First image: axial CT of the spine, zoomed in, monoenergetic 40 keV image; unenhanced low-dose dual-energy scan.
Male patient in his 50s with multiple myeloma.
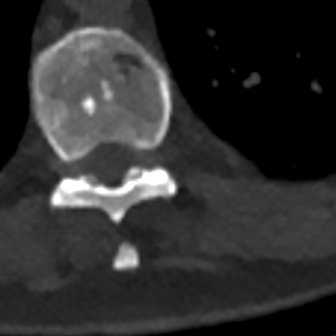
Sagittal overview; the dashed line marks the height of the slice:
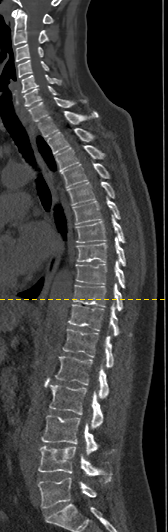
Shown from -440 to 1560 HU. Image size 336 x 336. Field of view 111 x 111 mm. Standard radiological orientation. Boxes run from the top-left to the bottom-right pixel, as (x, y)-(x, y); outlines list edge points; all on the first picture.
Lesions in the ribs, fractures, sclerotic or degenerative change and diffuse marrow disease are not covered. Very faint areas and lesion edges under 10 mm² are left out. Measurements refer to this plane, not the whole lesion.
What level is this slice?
Levels in the slice: T9 and T10.
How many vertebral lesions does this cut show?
One focal osteolytic lesion.
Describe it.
- 11 mm focal osteolytic lesion, at (113, 54)-(144, 74).